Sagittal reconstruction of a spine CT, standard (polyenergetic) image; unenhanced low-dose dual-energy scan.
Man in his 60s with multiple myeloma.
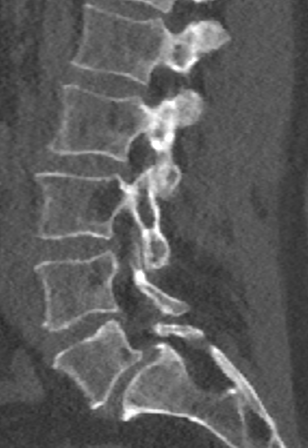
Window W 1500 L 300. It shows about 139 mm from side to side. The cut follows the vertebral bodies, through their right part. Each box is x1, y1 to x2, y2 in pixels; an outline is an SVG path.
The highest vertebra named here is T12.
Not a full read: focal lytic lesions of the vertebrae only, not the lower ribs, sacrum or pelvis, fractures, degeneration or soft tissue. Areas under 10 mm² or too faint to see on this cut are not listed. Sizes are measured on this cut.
Vertebrae in view: T12 to L5.
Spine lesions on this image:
Lytic lesion, 21 by 12 mm, in 2 parts (size of the first), x1=86 y1=181 x2=120 y2=221 and x1=138 y1=197 x2=152 y2=224. Lytic lesion, 9 by 5 mm, in 2 parts (size of the first), x1=92 y1=261 x2=109 y2=272 and x1=88 y1=274 x2=100 y2=289.
Summary: two lytic lesions. The largest measures 21 by 12 mm.